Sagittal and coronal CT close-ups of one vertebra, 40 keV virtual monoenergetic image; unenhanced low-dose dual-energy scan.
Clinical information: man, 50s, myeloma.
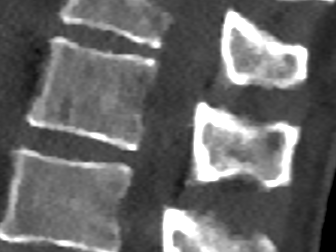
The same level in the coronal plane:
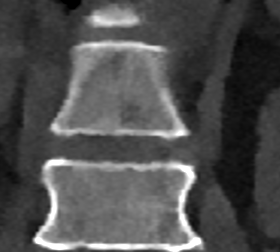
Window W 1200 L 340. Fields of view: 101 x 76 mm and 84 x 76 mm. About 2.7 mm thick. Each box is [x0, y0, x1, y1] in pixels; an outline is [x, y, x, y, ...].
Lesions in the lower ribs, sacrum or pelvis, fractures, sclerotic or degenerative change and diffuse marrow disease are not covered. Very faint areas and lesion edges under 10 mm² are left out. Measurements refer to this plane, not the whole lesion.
The pictures show the thoracic and lumbar spine.
Centered on L1. Neighbors in view: T12 and L2.
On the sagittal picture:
- Partly shown lytic lesion, at [143, 0, 175, 23].
- 6 by 3 mm lytic lesion, at [60, 99, 71, 119].
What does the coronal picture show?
7 by 5 mm lytic lesion, at [121, 102, 138, 123].
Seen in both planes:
Sagittal [60, 99, 71, 119] matches coronal [121, 102, 138, 123]; AP 3 mm, transverse 5 mm, craniocaudal 6 mm.